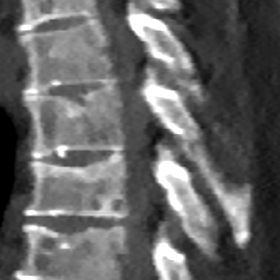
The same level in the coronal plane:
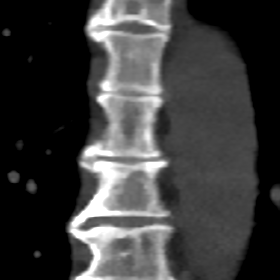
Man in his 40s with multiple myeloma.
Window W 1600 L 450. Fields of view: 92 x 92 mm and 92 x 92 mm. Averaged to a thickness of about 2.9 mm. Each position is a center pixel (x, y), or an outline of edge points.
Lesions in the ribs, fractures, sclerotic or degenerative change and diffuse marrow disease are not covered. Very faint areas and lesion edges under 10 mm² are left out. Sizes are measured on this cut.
Spine CT, one level in sagittal and coronal reformats, monoenergetic 40 keV image; low-dose technique without contrast.
The pictures show the thoracic spine.
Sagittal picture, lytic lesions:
- Focal osteolytic lesion, partly visible, at center (46, 6).
- Focal osteolytic lesion, 12 by 5 mm, at center (47, 119).
- Focal osteolytic lesion, 6 by 5 mm, at center (41, 261).
- Focal osteolytic lesion, 5 by 3 mm, at center (47, 243).
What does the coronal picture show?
Focal osteolytic lesion, partly visible, at center (132, 7).
Focal osteolytic lesion, 12 by 6 mm, at center (129, 120).
Focal osteolytic lesion, 7 by 4 mm, at center (121, 244).
Focal osteolytic lesion, 6 by 3 mm, at center (146, 241).
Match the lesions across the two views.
Sagittal center (47, 119) matches coronal center (129, 120); AP 5 mm, transverse 6 mm, craniocaudal 12 mm.
The lesion at center (47, 243) (sagittal) is the one at center (121, 244) (coronal): 4 mm front to back, 7 mm side to side, 4 mm tall.